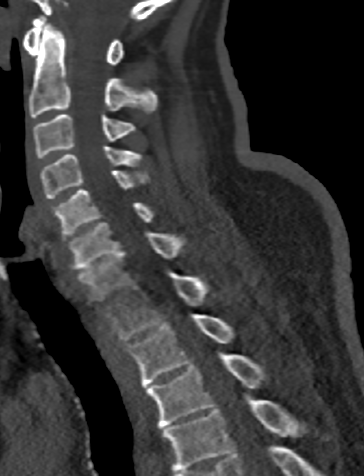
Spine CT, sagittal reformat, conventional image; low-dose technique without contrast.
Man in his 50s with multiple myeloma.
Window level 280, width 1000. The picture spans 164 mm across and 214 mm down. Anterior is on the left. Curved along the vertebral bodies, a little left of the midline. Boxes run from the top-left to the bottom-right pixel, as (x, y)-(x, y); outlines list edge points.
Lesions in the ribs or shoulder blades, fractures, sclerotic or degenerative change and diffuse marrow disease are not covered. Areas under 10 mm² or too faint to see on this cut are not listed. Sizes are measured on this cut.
The image shows C1 to T5.
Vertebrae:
C1: (23, 17)-(124, 64); C2: (29, 24)-(156, 116); C3: (34, 114)-(135, 156); C4: (42, 147)-(141, 196); C5: (53, 171)-(148, 235); C6: (68, 203)-(154, 268); C7: (78, 231)-(180, 300); T1: (107, 272)-(206, 340); T2: (128, 314)-(233, 386); T3: (146, 354)-(265, 426); T4: (164, 398)-(303, 470); T5: (175, 447)-(319, 475)
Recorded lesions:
Focal osteolytic lesion, 0.6 x 0.2 cm, at (49, 174)-(56, 186). 0.9 x 0.8 cm focal osteolytic lesion, seen as 2 separate areas, of which the first was measured, (129, 290)-(145, 309) and (112, 308)-(129, 331). Partly visible focal osteolytic lesion, at (225, 464)-(237, 475).
In all, three focal osteolytic lesions on this image.